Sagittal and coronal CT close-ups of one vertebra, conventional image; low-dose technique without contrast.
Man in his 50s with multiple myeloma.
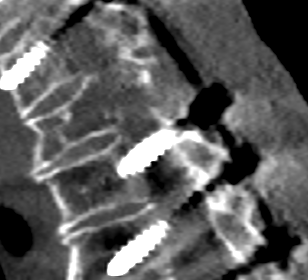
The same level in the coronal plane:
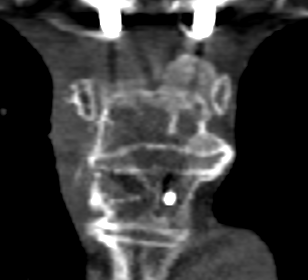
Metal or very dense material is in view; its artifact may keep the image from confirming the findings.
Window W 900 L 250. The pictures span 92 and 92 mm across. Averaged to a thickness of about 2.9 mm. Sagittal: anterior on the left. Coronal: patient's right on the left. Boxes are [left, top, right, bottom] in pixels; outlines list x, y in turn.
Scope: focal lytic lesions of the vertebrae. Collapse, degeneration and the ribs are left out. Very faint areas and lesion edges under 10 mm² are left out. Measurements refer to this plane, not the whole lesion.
Region: thoracic spine.
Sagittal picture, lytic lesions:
Osteolytic lesion, 14 x 10 mm, at [72, 89, 104, 133].
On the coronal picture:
20 x 12 mm osteolytic lesion, seen as 2 separate areas, of which the first was measured, [120, 103, 178, 144] and [179, 111, 197, 136].